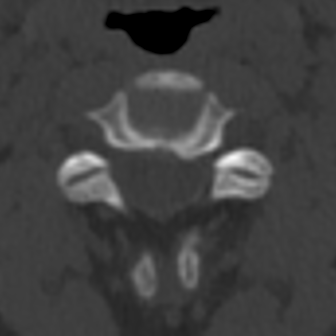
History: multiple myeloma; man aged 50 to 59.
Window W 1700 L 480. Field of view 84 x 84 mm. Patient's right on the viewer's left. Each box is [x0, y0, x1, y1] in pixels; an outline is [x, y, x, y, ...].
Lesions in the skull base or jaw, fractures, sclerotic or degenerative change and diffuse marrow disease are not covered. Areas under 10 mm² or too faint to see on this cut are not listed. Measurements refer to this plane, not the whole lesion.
Axial CT slice, enlarged on the vertebra, virtual monoenergetic reconstruction at 80 keV; low-dose technique without contrast.
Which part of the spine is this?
Cervical spine.
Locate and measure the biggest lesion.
No lytic lesion was outlined on this cut.